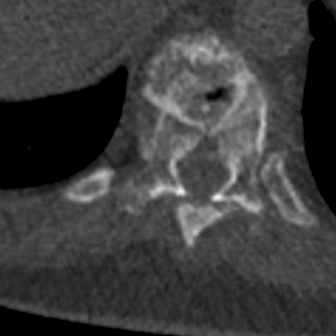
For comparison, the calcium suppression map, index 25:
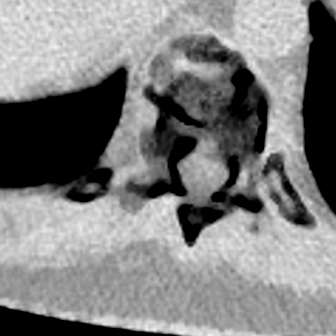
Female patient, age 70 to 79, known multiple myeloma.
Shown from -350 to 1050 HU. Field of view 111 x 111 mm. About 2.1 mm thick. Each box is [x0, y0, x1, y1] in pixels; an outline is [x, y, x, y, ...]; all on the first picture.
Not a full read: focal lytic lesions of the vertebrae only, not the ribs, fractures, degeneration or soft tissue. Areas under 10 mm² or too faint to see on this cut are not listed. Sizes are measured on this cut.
Top picture: spine CT, axial close-up, conventional reconstruction; unenhanced low-dose dual-energy scan.
The slice lies in the thoracic spine.
Recorded lesions:
| Label | Size on this cut | Position |
|---|---|---|
| lytic lesion | 1.6 x 0.7 cm | outline [178, 51, 191, 65, 197, 63, 218, 65, 218, 74, 214, 78, 198, 76, 185, 67, 178, 73, 174, 67, 174, 63, 179, 60, 176, 54] |
| lytic lesion | 0.6 x 0.3 cm | [239, 170, 249, 186] |